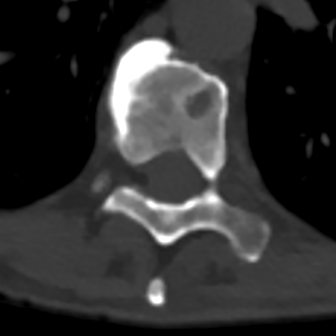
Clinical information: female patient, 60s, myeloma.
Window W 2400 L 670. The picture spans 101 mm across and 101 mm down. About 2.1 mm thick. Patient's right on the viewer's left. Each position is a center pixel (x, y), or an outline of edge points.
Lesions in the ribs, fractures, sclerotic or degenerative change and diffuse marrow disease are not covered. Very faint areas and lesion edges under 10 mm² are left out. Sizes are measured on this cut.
Transverse CT image centered on the spine, monoenergetic 40 keV image; non-contrast, dual-layer spectral CT.
Region: thoracic spine.
Levels in the slice: T7 and T8.
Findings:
| Finding | Size | Location |
|---|---|---|
| focal lytic lesion | 0.9 x 0.5 cm | center (199, 102) |